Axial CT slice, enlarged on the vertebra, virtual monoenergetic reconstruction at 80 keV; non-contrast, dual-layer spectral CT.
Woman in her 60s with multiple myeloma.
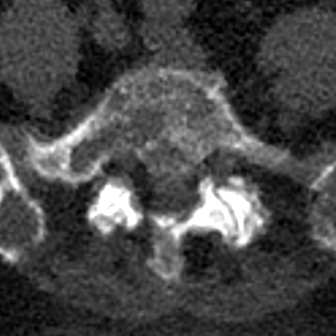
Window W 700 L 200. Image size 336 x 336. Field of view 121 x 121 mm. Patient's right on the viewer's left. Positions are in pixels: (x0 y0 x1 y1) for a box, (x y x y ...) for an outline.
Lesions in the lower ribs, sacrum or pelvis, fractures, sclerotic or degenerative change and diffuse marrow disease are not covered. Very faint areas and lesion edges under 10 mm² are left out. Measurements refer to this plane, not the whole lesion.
Lumbar spine.
The vertebra's cross-section is at (29 69 283 277).
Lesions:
[{"label": "focal osteolytic lesion", "size": "32 by 13 mm", "location": "seen as 2 separate areas, of which the first was measured, outline (142 107 149 107 164 114 164 126 155 138 149 139 140 147 135 147 119 137 100 150 95 157 89 156 83 142 96 139 100 132 112 123 122 125 128 123 130 116) and (153 139 179 155)"},
{"label": "focal osteolytic lesion", "size": "6 by 5 mm", "location": "(111 91 126 108)"},
{"label": "focal osteolytic lesion", "size": "11 by 9 mm", "location": "(187 89 214 119)"}]